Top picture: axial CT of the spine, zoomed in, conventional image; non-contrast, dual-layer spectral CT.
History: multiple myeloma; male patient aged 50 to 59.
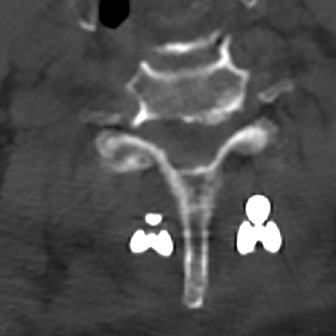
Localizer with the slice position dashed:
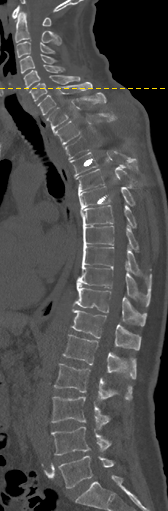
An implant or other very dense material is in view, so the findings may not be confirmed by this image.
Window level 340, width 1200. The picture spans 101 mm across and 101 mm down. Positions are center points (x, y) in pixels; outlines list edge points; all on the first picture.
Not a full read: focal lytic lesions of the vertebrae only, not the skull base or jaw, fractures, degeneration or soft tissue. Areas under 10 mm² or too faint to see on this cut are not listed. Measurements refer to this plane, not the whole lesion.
Levels in the slice: C5, C6 and C7.
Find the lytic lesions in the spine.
No focal lytic lesion is marked on this image.